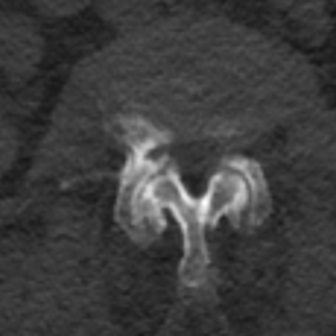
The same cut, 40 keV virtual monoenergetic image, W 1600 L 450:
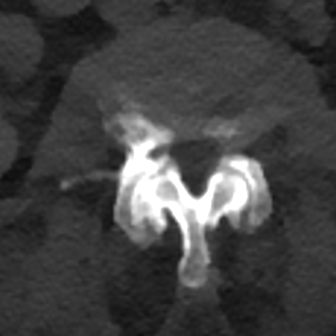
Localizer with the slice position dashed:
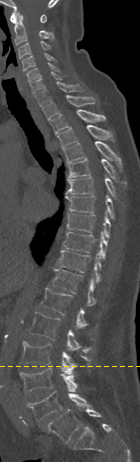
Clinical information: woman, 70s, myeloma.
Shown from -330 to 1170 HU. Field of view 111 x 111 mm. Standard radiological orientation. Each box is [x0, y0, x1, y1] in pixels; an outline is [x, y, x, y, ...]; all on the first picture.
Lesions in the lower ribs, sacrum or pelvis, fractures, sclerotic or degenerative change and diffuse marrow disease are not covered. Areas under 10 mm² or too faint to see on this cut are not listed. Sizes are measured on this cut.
Top picture: axial CT of the spine, zoomed in, conventional image; unenhanced low-dose dual-energy scan.
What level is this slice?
The slice cuts parts of L2 and L3.
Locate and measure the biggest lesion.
No focal lytic lesion is marked on this image.